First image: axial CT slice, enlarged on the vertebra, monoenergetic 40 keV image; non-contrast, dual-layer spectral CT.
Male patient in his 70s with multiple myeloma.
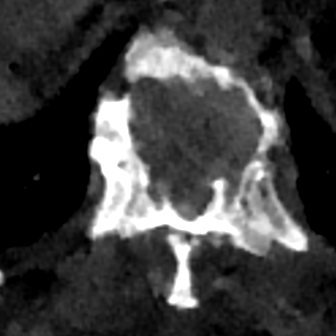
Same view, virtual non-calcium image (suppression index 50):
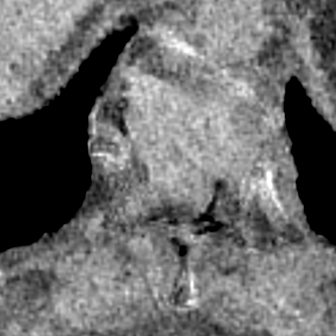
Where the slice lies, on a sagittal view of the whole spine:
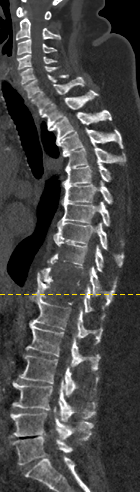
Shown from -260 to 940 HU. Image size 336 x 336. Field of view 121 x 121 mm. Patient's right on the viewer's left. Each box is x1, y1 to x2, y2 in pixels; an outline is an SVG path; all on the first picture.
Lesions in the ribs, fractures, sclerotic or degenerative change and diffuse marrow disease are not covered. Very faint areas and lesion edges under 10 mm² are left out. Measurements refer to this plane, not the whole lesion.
Levels in the slice: T10 and T11.
T11 lies at x1=96 y1=31 x2=276 y2=255.
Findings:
Focal osteolytic lesion, 44 mm, outline M141 77L162 83L175 109L194 103L198 115L193 127L202 133L207 118L211 126L227 135V157L216 158L203 173L183 171L170 163L162 176L153 179L150 166L139 156L144 143L134 138L128 126L136 121L131 84Z.
Summary: one focal osteolytic lesion.